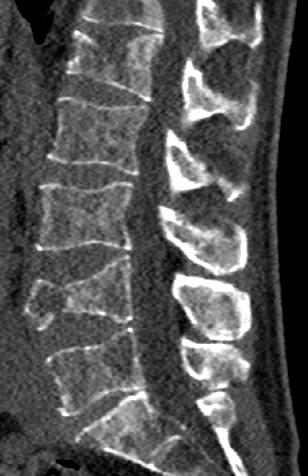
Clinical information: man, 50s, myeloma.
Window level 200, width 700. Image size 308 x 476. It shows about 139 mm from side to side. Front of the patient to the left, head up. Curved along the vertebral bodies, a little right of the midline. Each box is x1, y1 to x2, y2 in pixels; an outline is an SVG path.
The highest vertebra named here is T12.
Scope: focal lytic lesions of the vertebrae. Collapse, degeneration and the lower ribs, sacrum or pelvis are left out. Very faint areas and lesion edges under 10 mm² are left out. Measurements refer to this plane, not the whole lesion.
Sagittal reconstruction of a spine CT, standard (polyenergetic) image; low-dose, no contrast.
The image shows T12 to L5.
Lesions:
- Partly shown focal osteolytic lesion, at x1=128 y1=0 x2=142 y2=15.
- 24 by 13 mm focal osteolytic lesion, outline M94 48L125 49V60L121 65L123 70L129 75V87L114 79L116 77V64L114 62L108 63L106 56L94 54Z; mean about 50 HU.
- 8 by 6 mm focal osteolytic lesion, at x1=104 y1=146 x2=117 y2=160.
- 16 by 9 mm focal osteolytic lesion, at x1=50 y1=211 x2=70 y2=245; mean about 70 HU.
- 6 by 4 mm focal osteolytic lesion, at x1=225 y1=225 x2=234 y2=236.
- 14 by 13 mm focal osteolytic lesion, at x1=36 y1=287 x2=64 y2=315; mean about 40 HU.
- 20 by 13 mm focal osteolytic lesion, at x1=97 y1=272 x2=125 y2=315; mean about 90 HU.
- 5 by 4 mm focal osteolytic lesion, at x1=72 y1=385 x2=82 y2=395.
- 19 by 12 mm focal osteolytic lesion, at x1=104 y1=336 x2=131 y2=378; mean about 50 HU.